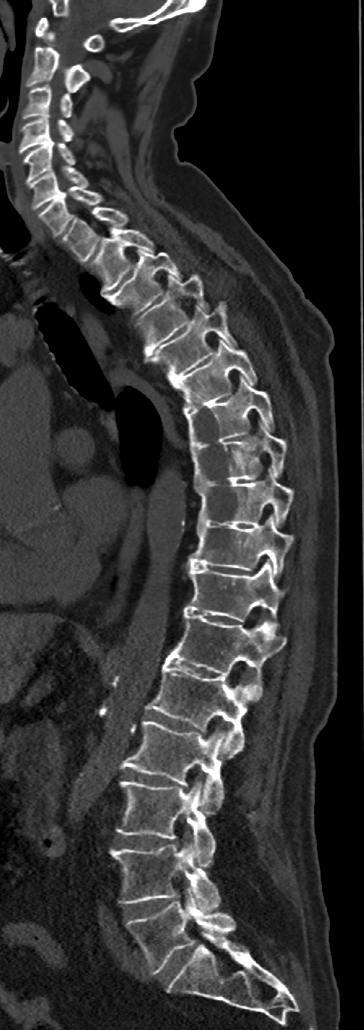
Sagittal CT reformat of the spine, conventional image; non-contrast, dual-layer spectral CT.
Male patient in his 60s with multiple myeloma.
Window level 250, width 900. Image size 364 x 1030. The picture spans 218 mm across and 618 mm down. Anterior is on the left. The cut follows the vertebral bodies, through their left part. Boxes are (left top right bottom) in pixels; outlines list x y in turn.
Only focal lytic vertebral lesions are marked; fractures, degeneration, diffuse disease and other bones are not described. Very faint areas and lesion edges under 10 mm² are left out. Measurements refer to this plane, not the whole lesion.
Levels shown: C1 to L5.
Recorded lesions:
12 mm focal osteolytic lesion, at (153 320 171 333). Focal osteolytic lesion, 6 mm, at (187 284 195 291). 7 mm focal osteolytic lesion, at (210 315 221 324). 7 mm focal osteolytic lesion, at (254 395 264 402). 45 mm focal osteolytic lesion, outline (203 407 211 412 219 426 218 444 232 457 232 463 227 466 227 476 224 479 210 479 199 468 199 456 207 449 208 444 197 437 194 419). Focal osteolytic lesion, 8 mm, at (272 442 281 451). Focal osteolytic lesion, 22 mm, outline (217 486 228 487 229 492 235 493 237 497 237 507 234 515 230 519 222 522 213 520 207 513 207 497 212 493 212 487). Focal osteolytic lesion, 16 mm, outline (212 528 221 528 229 530 230 541 227 547 212 548 210 544 207 543 205 539 209 532 209 529). Focal osteolytic lesion, 28 mm, outline (206 575 218 577 217 584 220 589 226 588 225 585 222 585 224 581 230 581 233 586 237 583 243 583 245 593 235 596 235 604 229 611 223 612 207 609 203 606 204 602 202 600 206 589 204 587). 7 mm focal osteolytic lesion, at (256 588 266 595). 27 mm focal osteolytic lesion, outline (202 625 205 625 203 633 209 638 215 634 214 627 225 628 224 638 227 643 231 641 230 649 228 650 219 648 217 645 214 647 214 650 224 657 224 660 220 661 218 666 209 665 191 656 191 649 197 645 197 636 191 641 191 633 196 632). 28 mm focal osteolytic lesion, outline (188 676 200 682 207 682 209 685 217 688 216 692 211 696 211 700 209 702 204 701 199 711 194 708 190 712 190 709 185 708 179 701 173 703 171 687 174 679 176 677 186 678).
In all, twelve focal osteolytic lesions on this image. The largest measures 45 mm.